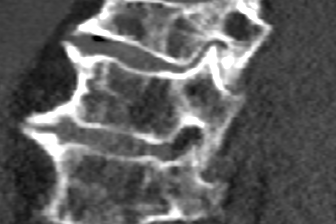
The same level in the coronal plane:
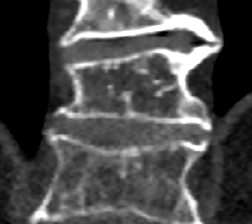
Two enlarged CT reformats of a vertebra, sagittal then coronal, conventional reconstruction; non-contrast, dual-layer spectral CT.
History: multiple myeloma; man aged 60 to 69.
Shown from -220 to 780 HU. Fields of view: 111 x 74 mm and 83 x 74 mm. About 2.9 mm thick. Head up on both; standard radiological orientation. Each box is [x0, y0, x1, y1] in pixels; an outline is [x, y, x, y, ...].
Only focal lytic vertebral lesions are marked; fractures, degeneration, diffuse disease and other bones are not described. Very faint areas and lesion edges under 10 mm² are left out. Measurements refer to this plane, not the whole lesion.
The pictures show the thoracic spine.
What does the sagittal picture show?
Focal osteolytic lesion, 12 x 10 mm, in 2 parts (size of the first), [114, 3, 144, 38] and [169, 19, 193, 56]. 9 x 8 mm focal osteolytic lesion, at [228, 14, 254, 38]. 27 x 17 mm focal osteolytic lesion, in 2 parts (size of the first), outline [115, 68, 121, 72, 120, 78, 123, 81, 139, 79, 140, 90, 145, 89, 153, 79, 167, 83, 168, 96, 173, 100, 173, 123, 164, 129, 163, 134, 137, 129, 130, 122, 129, 106, 134, 98, 109, 85] and [189, 79, 209, 103]. 10 x 5 mm focal osteolytic lesion, at [68, 190, 85, 219]. 12 x 8 mm focal osteolytic lesion, at [71, 156, 105, 180]. Focal osteolytic lesion, partly shown, outline [136, 166, 144, 168, 141, 186, 155, 185, 164, 203, 157, 200, 145, 202, 137, 200, 127, 207, 139, 213, 135, 223, 124, 223, 121, 213, 123, 207, 113, 200, 114, 192, 111, 186, 116, 181, 125, 179, 130, 169].
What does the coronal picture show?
33 x 20 mm focal osteolytic lesion, outline [156, 55, 163, 57, 175, 80, 172, 84, 162, 84, 150, 76, 149, 84, 159, 88, 155, 91, 156, 96, 177, 89, 171, 113, 165, 115, 159, 110, 149, 113, 137, 109, 129, 90, 119, 94, 124, 108, 121, 113, 104, 112, 88, 105, 90, 97, 84, 91, 81, 77, 86, 69, 108, 70, 130, 64, 136, 73, 145, 75, 150, 70, 150, 59]. 14 x 6 mm focal osteolytic lesion, outline [80, 151, 86, 153, 86, 162, 80, 167, 80, 177, 73, 188, 65, 188, 65, 183, 58, 178, 64, 168, 75, 166, 73, 157]. Focal osteolytic lesion, 10 x 9 mm, at [159, 148, 187, 175].
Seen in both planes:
The lesion at [71, 156, 105, 180] (sagittal) is the one at [159, 148, 187, 175] (coronal): 11 mm front to back, 9 mm side to side, 9 mm tall.